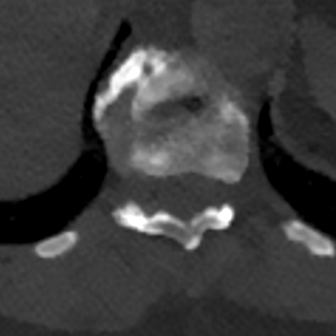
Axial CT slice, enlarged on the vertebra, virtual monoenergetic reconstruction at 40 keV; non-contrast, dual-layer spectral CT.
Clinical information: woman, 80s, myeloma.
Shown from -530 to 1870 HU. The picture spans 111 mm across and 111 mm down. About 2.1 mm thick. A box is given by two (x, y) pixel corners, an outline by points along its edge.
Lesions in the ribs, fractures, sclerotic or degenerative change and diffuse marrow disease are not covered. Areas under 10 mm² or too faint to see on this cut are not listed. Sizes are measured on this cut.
Thoracic spine.
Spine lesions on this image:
No lytic lesion is recorded on this cut.